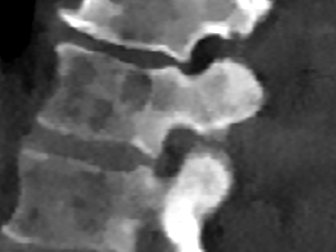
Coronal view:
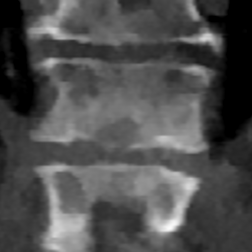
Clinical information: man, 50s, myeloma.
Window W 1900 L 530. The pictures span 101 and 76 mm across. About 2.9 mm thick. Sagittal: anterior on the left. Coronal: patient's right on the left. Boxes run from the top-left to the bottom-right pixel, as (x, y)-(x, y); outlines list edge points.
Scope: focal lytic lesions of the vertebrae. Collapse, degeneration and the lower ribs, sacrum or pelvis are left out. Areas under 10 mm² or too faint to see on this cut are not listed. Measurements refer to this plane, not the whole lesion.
Spine CT, one level in sagittal and coronal reformats, monoenergetic 40 keV image; low-dose, no contrast.
Thoracic and lumbar spine.
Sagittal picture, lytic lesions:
- Focal lytic lesion, 10 x 6 mm, seen as 2 separate areas, of which the first was measured, (90, 99)-(112, 132) and (70, 75)-(82, 98).
- Focal lytic lesion, 10 x 8 mm, at (123, 72)-(151, 100).
- Focal lytic lesion, 4 x 3 mm, at (74, 197)-(85, 208).
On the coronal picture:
- Focal lytic lesion, partly visible, at (118, 0)-(149, 13).
- Focal lytic lesion, 10 x 6 mm, at (170, 16)-(201, 37).
- Focal lytic lesion, 13 x 9 mm, at (62, 64)-(97, 95).
- Focal lytic lesion, 4 x 3 mm, at (167, 70)-(179, 81).
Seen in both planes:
Sagittal (123, 72)-(151, 100) matches coronal (62, 64)-(97, 95); AP 8 mm, transverse 11 mm, craniocaudal 9 mm.